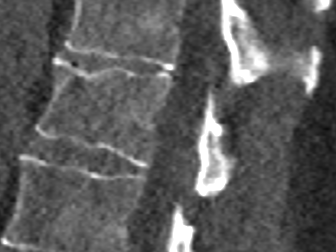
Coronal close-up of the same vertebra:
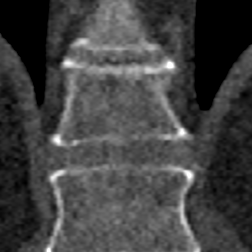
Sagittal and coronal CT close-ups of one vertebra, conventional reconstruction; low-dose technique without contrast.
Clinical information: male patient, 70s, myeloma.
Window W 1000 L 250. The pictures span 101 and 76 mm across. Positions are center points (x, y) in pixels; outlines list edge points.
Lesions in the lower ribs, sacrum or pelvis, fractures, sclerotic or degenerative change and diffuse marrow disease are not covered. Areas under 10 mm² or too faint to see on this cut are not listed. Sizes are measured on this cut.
The pictures show the thoracic and lumbar spine.
Centered on T12. Also in view: T11 and L1.
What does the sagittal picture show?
[{"label": "lytic lesion", "size": "6 mm", "location": "center (76, 84)"}]
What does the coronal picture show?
[{"label": "lytic lesion", "size": "6 mm", "location": "center (109, 82)"}]
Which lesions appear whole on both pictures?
The lesion at center (76, 84) (sagittal) is the one at center (109, 82) (coronal): 5 mm front to back, 6 mm side to side, 5 mm tall.